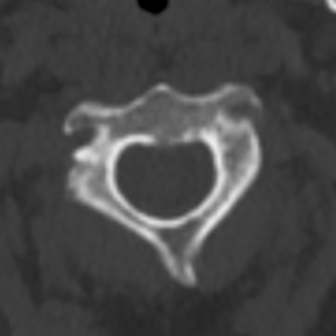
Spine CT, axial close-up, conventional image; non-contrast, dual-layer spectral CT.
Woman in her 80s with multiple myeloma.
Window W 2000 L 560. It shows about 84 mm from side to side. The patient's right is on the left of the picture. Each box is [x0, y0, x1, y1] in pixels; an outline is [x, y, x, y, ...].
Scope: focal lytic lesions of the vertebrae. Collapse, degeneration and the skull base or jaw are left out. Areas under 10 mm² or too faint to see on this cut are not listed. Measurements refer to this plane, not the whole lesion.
Level: C2.
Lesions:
No lytic lesion is recorded on this cut.